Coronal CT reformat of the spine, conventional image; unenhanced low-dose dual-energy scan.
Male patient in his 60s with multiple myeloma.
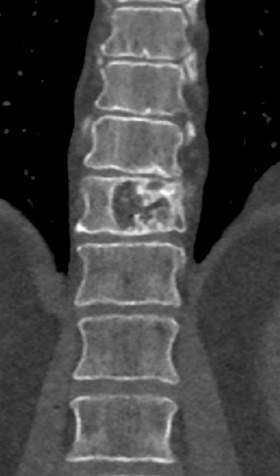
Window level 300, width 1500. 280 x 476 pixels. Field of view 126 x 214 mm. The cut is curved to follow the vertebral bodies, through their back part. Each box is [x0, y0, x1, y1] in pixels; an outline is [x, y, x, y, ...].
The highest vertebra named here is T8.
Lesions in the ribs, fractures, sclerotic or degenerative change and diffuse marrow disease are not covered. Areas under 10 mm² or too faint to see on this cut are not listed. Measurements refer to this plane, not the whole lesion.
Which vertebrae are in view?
Levels shown: T8 to L2.
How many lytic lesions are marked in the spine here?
One lytic lesion.
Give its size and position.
- Lytic lesion, 21 mm, seen as 2 separate areas, of which the first was measured, [113, 181, 138, 227] and [141, 200, 165, 216].